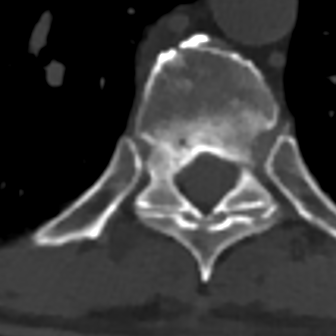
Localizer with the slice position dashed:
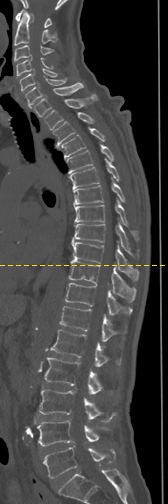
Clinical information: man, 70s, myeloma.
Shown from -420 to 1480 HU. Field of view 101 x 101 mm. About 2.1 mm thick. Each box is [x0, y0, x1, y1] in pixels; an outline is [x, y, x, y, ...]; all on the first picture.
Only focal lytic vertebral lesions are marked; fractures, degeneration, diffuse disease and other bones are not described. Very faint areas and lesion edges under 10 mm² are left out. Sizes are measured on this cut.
First image: axial CT slice, enlarged on the vertebra, monoenergetic 40 keV image; non-contrast, dual-layer spectral CT.
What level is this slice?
The slice cuts parts of T9 and T10.
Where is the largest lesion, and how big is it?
Lytic lesion, 14 by 8 mm, outline [190, 51, 222, 58, 222, 71, 216, 75, 209, 66, 196, 66, 196, 75, 193, 78, 178, 75, 178, 72, 187, 65, 186, 55].